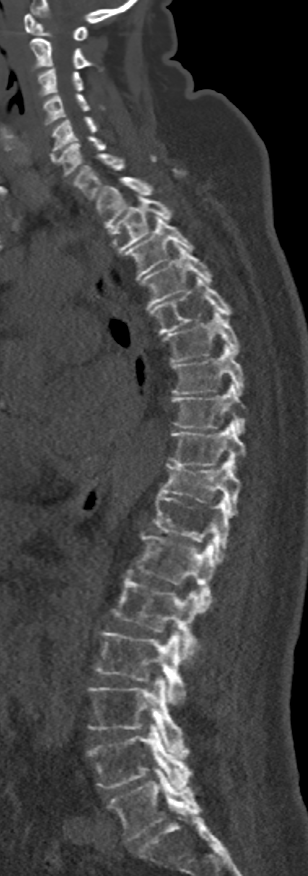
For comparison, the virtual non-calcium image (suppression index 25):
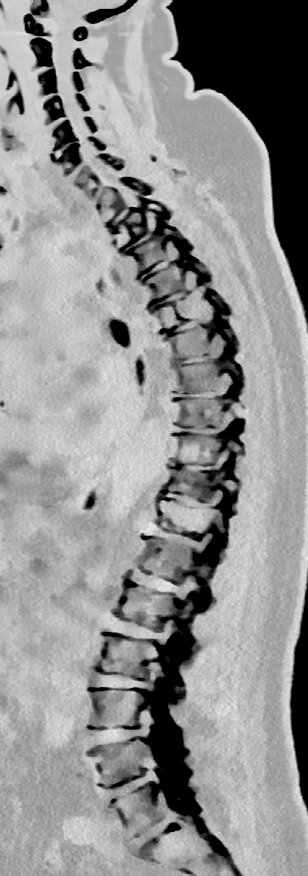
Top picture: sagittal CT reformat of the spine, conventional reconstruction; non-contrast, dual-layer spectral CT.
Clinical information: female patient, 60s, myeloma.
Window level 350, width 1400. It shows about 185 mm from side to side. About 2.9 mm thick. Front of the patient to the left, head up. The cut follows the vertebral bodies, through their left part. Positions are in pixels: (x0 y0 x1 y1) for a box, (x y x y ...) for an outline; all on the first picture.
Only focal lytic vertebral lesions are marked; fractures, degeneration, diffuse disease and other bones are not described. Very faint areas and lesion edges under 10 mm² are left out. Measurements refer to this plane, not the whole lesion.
Vertebrae in view: C1 to L5.
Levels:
C1: (25 13 86 41); C2: (30 38 87 69); C3: (38 68 83 93); C4: (44 93 87 123); C5: (53 117 97 151); C6: (50 136 105 175); C7: (74 153 123 199); T1: (97 177 151 227); T2: (110 197 170 252); T3: (124 218 193 279); T4: (141 245 211 307); T5: (151 277 229 333); T6: (164 309 239 362); T7: (172 345 244 394); T8: (172 384 245 432); T9: (170 421 245 467); T10: (160 460 240 516); T11: (152 494 229 561); T12: (136 535 216 611); L1: (112 570 199 661); L2: (95 631 185 704); L3: (88 677 188 759); L4: (87 725 190 789); L5: (108 770 200 840)
Spine lesions on this image:
Focal osteolytic lesion, 5 by 4 mm, at (89 181 95 187). Focal osteolytic lesion, 7 by 6 mm, at (103 209 112 219). Focal osteolytic lesion, 12 by 7 mm, at (117 226 129 244). Focal osteolytic lesion, 8 by 7 mm, at (144 254 156 266). Focal osteolytic lesion, 17 by 8 mm, at (154 265 180 279). Focal osteolytic lesion, 15 by 12 mm, seen as 2 separate areas, of which the first was measured, outline (189 296 196 297 195 299 198 305 198 312 196 317 183 316 180 314 178 310 178 302 187 301) and (163 308 175 327). Focal osteolytic lesion, 11 by 7 mm, at (176 335 187 353). 6 by 4 mm focal osteolytic lesion, at (204 408 210 417). Focal osteolytic lesion, 13 by 10 mm, at (180 443 199 459). 32 by 14 mm focal osteolytic lesion, outline (161 501 172 502 189 509 198 509 203 514 211 516 211 518 201 531 189 530 186 527 177 525 167 514 163 513 160 507). Focal osteolytic lesion, 12 by 6 mm, at (158 549 170 565). 16 by 9 mm focal osteolytic lesion, seen as 2 separate areas, of which the first was measured, (123 591 143 615) and (147 596 167 619). Focal osteolytic lesion, 32 by 17 mm, outline (122 641 128 641 136 651 139 651 142 646 145 645 152 646 156 651 156 655 136 656 135 658 139 659 136 665 131 660 126 662 116 671 112 665 123 660 120 652 115 660 110 660 106 664 105 661 110 659 112 656 110 646 120 646). Focal osteolytic lesion, 26 by 21 mm, outline (107 691 135 693 133 698 136 707 133 709 133 714 125 723 113 723 111 726 106 724 103 718 106 705 100 701 106 698). 30 by 16 mm focal osteolytic lesion, outline (136 741 140 741 144 745 144 751 139 750 137 752 138 761 136 763 136 771 132 770 128 772 122 768 118 768 109 773 105 773 103 771 110 760 119 755 126 747). 11 by 6 mm focal osteolytic lesion, seen as 2 separate areas, of which the first was measured, (119 799 131 816) and (137 815 144 820).
Summary: 16 focal osteolytic lesions.